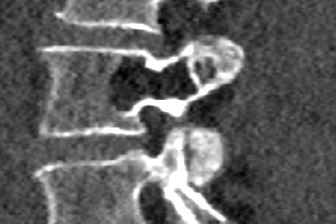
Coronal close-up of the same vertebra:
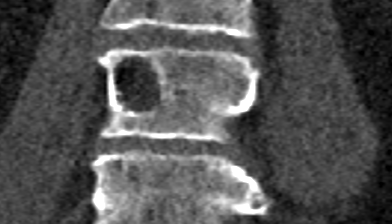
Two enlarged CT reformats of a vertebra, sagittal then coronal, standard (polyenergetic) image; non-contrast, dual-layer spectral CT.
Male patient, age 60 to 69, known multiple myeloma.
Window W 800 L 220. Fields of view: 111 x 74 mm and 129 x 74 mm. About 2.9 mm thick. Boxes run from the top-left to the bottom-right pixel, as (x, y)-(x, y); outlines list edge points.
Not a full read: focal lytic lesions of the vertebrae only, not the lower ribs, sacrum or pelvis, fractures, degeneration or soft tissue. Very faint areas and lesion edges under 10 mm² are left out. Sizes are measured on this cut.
The pictures show the lumbar spine.
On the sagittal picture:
[{"label": "lytic lesion", "size": "28 mm", "location": "outline (126, 57) (132, 62) (140, 62) (153, 73) (161, 73) (181, 63) (194, 90) (183, 96) (164, 94) (155, 97) (146, 92) (132, 101) (126, 110) (120, 110) (110, 101) (113, 93) (110, 76) (119, 69)"}]
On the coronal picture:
[{"label": "lytic lesion", "size": "partly visible", "location": "(146, 0)-(156, 17)"},
{"label": "lytic lesion", "size": "18 mm", "location": "(116, 57)-(159, 110)"}]
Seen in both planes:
Sagittal (110, 57)-(194, 110) matches coronal (116, 57)-(159, 110); AP 28 mm, transverse 14 mm, craniocaudal 18 mm.